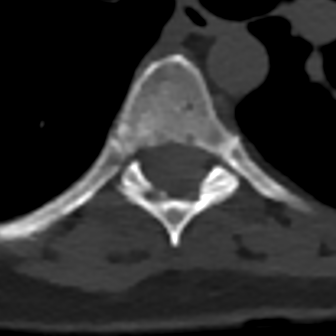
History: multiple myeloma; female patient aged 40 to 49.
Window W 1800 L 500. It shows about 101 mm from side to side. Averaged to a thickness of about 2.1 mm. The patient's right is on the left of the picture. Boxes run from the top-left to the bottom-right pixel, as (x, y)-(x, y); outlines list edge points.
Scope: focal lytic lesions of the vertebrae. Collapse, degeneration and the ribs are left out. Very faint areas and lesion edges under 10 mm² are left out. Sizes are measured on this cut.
Spine CT, axial close-up, 40 keV virtual monoenergetic image; unenhanced low-dose dual-energy scan.
Region: thoracic spine.
Vertebra: (118, 55)-(237, 242).
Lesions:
No focal lytic lesion is marked on this image.